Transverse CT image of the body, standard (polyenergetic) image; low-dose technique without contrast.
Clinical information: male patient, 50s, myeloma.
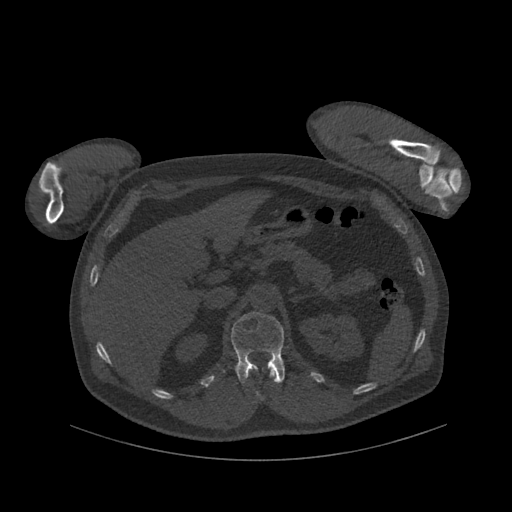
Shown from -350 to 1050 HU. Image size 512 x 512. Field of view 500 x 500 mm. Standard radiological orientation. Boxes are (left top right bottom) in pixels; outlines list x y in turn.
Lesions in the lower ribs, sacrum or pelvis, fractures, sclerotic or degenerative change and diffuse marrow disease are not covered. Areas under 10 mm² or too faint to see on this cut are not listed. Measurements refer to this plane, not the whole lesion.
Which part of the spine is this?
Region: thoracic and lumbar spine.
The vertebra's cross-section is at (231 312 284 382).
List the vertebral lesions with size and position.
- Focal lytic lesion, 15 mm, at (243 318 257 329).